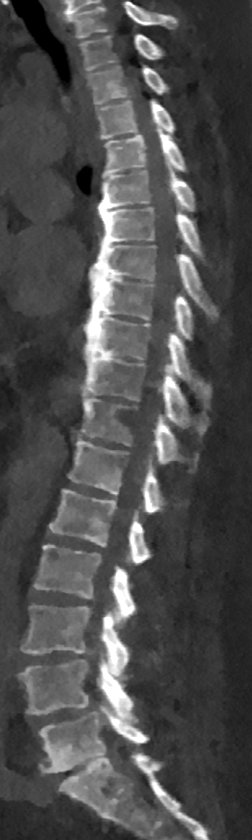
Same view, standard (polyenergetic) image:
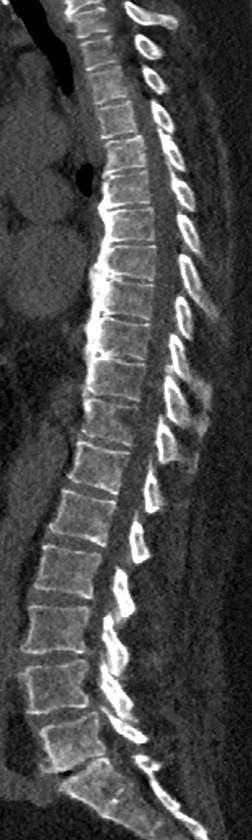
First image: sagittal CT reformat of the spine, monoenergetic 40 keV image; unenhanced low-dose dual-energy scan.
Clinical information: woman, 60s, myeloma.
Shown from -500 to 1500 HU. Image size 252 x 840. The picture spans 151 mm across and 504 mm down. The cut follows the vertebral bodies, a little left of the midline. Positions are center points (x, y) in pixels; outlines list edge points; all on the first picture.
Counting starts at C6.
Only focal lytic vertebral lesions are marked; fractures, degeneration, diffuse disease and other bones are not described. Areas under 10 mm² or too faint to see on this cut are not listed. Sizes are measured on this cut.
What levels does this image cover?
Vertebrae in view: C6 to L5.
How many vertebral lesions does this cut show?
Four focal osteolytic lesions.
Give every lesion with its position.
Focal osteolytic lesion, 7 mm, at center (98, 17).
Focal osteolytic lesion, 5 mm, at center (92, 47).
Focal osteolytic lesion, 17 mm, at center (129, 418).
Focal osteolytic lesion, 8 mm, at center (53, 554).